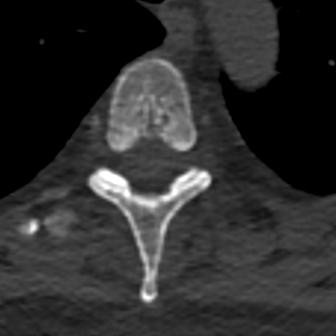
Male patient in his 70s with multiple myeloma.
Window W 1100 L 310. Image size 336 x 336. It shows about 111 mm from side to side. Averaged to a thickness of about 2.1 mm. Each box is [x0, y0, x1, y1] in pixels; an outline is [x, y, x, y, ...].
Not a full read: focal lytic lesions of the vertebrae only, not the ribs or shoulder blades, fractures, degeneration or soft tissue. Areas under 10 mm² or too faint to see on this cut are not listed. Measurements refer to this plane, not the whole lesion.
Axial CT of the spine, zoomed in, standard (polyenergetic) image; non-contrast, dual-layer spectral CT.
Region: thoracic spine.
Vertebra: [90, 56, 210, 301].
Findings:
No lytic lesion was outlined on this cut.